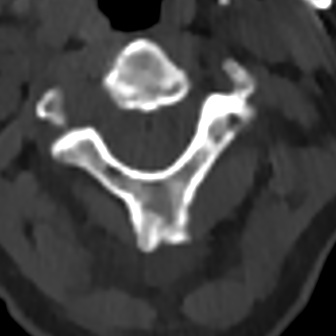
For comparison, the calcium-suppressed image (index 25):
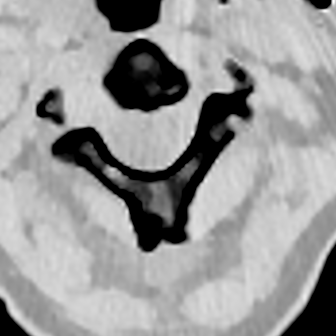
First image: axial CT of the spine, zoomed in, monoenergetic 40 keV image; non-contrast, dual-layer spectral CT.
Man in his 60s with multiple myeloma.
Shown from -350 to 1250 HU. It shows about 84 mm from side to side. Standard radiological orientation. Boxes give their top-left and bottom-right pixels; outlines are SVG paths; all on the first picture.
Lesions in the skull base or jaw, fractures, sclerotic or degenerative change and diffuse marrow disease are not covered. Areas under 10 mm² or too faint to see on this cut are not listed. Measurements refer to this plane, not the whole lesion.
Level: C2.
Lesions:
No focal lytic lesion is marked on this image.